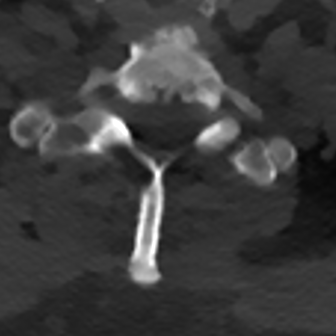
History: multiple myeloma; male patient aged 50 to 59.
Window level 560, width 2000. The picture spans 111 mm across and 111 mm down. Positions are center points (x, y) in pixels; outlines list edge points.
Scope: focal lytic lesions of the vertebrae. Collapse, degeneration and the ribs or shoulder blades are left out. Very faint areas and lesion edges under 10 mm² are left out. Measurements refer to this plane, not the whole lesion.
Axial CT slice, enlarged on the vertebra, virtual monoenergetic reconstruction at 40 keV; low-dose technique without contrast.
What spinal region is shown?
Region: cervical and thoracic spine.
The slice cuts parts of C6, C7 and T1.
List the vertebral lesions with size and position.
No focal lytic lesion is marked on this image.